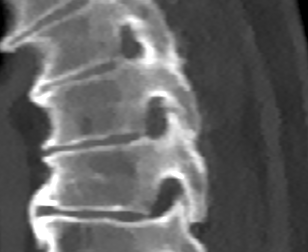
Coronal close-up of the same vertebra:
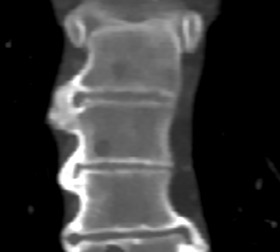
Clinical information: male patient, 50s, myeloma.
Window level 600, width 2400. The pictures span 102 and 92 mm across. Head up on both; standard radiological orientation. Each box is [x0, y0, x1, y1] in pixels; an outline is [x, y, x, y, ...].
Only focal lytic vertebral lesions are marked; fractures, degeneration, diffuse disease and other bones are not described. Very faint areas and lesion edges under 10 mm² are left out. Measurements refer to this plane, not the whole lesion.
Two enlarged CT reformats of a vertebra, sagittal then coronal, monoenergetic 40 keV image; low-dose technique without contrast.
The pictures show the thoracic spine.
Centered on T5. Also in view: T3, T4, T6 and T7.
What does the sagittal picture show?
| Finding | Size | Location |
|---|---|---|
| osteolytic lesion | 6 x 4 mm | [80, 118, 91, 134] |
| osteolytic lesion | partly shown | [60, 225, 91, 251] |
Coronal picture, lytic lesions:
| Label | Size on this cut | Position |
|---|---|---|
| osteolytic lesion | 5 x 4 mm | [112, 64, 124, 79] |
| osteolytic lesion | 6 x 5 mm | [94, 141, 111, 156] |
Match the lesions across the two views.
Sagittal [80, 118, 91, 134] matches coronal [94, 141, 111, 156]; AP 4 mm, transverse 6 mm, craniocaudal 5 mm.